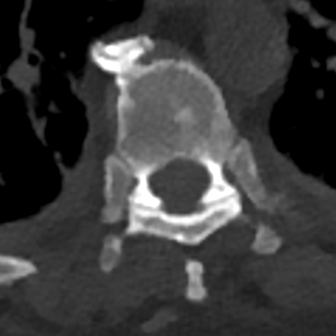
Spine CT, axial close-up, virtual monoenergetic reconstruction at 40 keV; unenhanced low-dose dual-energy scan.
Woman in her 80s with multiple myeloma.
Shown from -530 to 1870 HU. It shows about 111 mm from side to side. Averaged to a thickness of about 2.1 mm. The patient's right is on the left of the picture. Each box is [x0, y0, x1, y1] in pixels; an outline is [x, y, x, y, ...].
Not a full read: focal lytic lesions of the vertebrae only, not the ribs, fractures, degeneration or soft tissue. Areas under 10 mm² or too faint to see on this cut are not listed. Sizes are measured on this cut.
The slice lies in the thoracic spine.
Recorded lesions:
No lytic lesion was outlined on this cut.